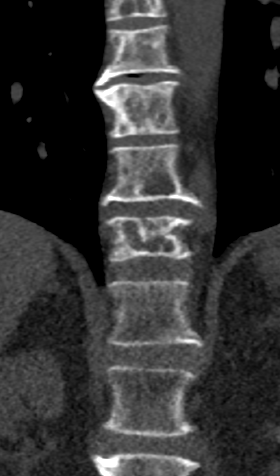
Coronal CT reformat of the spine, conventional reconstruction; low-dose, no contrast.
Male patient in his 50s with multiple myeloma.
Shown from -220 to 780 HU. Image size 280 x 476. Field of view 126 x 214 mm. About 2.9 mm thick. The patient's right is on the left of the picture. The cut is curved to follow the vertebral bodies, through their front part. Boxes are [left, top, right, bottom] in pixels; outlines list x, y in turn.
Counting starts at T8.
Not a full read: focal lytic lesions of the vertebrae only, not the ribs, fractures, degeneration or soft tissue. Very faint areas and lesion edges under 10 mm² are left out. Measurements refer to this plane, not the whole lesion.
Vertebrae in view: T8 to L3.
Findings:
- Partly shown lytic lesion, at [119, 0, 144, 14].
- 14 by 11 mm lytic lesion, at [143, 171, 173, 194].
- 25 by 11 mm lytic lesion, outline [126, 221, 133, 221, 135, 223, 138, 237, 142, 242, 159, 236, 165, 243, 170, 244, 170, 250, 164, 250, 165, 246, 163, 244, 159, 244, 155, 251, 134, 248, 130, 244, 130, 240, 125, 232, 122, 230, 123, 223].